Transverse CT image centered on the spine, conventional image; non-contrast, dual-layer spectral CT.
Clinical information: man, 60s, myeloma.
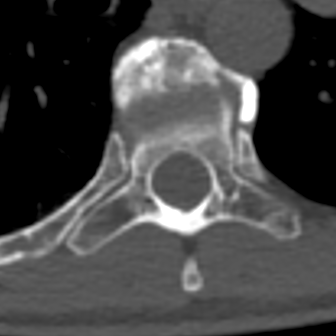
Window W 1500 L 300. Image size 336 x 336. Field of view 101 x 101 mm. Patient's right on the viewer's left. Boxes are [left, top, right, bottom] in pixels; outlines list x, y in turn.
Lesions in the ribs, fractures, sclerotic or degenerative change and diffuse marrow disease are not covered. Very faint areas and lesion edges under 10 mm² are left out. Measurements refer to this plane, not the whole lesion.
Thoracic spine.
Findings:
No lytic lesion is recorded on this cut.